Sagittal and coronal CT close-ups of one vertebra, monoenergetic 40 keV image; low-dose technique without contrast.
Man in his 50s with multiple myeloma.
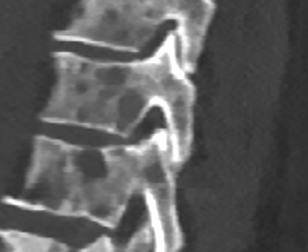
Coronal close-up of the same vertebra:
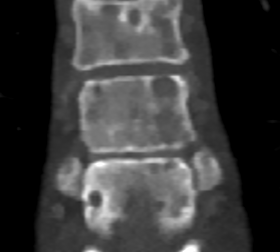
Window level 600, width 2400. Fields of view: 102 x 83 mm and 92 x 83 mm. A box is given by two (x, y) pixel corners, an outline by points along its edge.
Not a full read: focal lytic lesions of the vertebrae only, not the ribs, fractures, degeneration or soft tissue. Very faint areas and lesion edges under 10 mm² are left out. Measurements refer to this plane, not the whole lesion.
Thoracic spine.
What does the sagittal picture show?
Focal osteolytic lesion, 5 mm, at (114, 29)-(127, 42). 22 mm focal osteolytic lesion, in 2 parts (size of the first), outline (114, 67) (127, 69) (119, 92) (136, 88) (142, 97) (139, 112) (123, 131) (117, 127) (119, 97) (114, 95) (101, 99) (99, 93) (107, 85) (96, 76) (99, 69) and (75, 81)-(86, 92). Focal osteolytic lesion, 17 mm, outline (41, 181) (50, 186) (53, 194) (61, 188) (67, 190) (67, 193) (54, 206) (48, 205) (41, 198) (28, 200) (15, 195) (19, 189) (29, 188). Focal osteolytic lesion, 13 mm, outline (87, 149) (100, 152) (107, 172) (104, 176) (85, 182) (84, 173) (76, 166) (73, 157) (76, 152). 7 mm focal osteolytic lesion, at (90, 203)-(110, 217).
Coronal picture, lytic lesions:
14 mm focal osteolytic lesion, in 3 parts (size of the first), outline (154, 16) (170, 21) (173, 34) (169, 40) (175, 47) (170, 55) (162, 52) (165, 39) (153, 24), (115, 42)-(128, 58) and (129, 9)-(137, 24). Focal osteolytic lesion, 23 mm, outline (157, 76) (166, 76) (175, 83) (176, 94) (171, 104) (180, 117) (179, 134) (187, 133) (171, 144) (159, 141) (158, 129) (153, 119) (165, 105) (171, 102) (166, 97) (160, 100) (154, 97) (153, 81). Focal osteolytic lesion, 5 mm, at (91, 192)-(99, 206).